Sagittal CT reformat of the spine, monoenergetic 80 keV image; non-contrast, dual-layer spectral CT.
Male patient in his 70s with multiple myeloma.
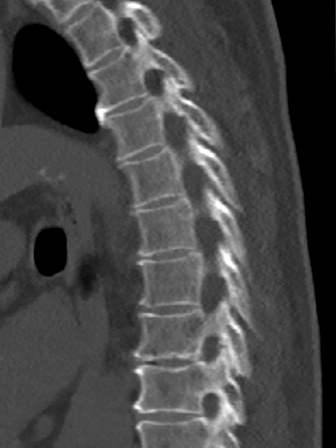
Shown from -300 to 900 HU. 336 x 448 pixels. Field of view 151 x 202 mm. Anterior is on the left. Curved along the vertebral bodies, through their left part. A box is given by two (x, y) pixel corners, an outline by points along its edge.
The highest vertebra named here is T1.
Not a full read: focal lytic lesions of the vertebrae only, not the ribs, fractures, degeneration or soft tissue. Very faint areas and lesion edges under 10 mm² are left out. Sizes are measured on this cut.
The image shows T1 to T10.
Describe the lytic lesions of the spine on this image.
Partly shown focal lytic lesion, at (52, 0)-(63, 10). 0.8 x 0.5 cm focal lytic lesion, at (156, 380)-(169, 394).
In all, two focal lytic lesions on this image.